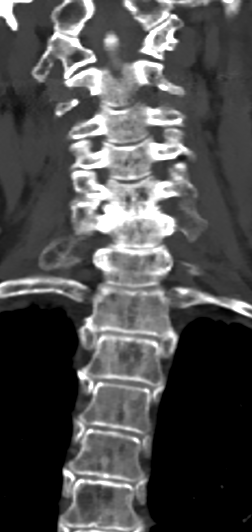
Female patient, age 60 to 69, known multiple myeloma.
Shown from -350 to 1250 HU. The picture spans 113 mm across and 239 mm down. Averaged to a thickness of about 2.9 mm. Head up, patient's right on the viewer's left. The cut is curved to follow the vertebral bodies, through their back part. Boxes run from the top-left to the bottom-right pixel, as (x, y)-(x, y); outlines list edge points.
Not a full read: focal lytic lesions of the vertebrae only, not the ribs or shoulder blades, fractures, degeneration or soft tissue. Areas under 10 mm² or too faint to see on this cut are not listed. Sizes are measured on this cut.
Coronal reconstruction of a spine CT, virtual monoenergetic reconstruction at 40 keV; low-dose, no contrast.
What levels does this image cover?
Levels shown: C1 to T5.
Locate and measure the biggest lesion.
1.4 x 1.0 cm osteolytic lesion, at (119, 343)-(142, 372).
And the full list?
- 0.6 x 0.5 cm osteolytic lesion, at (70, 51)-(83, 61).
- 0.6 x 0.4 cm osteolytic lesion, at (91, 359)-(101, 372).
- 1.4 x 1.0 cm osteolytic lesion, at (119, 343)-(142, 372).
- 1.1 x 0.7 cm osteolytic lesion, at (78, 491)-(94, 513).